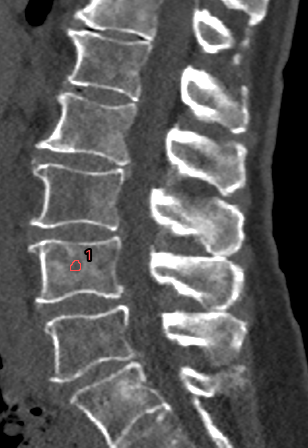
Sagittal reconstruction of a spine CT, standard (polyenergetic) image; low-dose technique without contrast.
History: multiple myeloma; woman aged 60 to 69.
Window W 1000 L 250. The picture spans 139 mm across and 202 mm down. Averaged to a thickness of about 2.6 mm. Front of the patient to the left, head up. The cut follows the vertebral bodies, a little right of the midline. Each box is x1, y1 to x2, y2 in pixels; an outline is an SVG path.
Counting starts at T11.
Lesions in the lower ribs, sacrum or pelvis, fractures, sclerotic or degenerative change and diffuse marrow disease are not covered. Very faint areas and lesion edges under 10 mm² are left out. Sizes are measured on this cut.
Vertebrae in view: T11 to L5.
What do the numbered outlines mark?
1. Focal lytic lesion, 5 x 4 mm, at x1=71 y1=261 x2=79 y2=269.